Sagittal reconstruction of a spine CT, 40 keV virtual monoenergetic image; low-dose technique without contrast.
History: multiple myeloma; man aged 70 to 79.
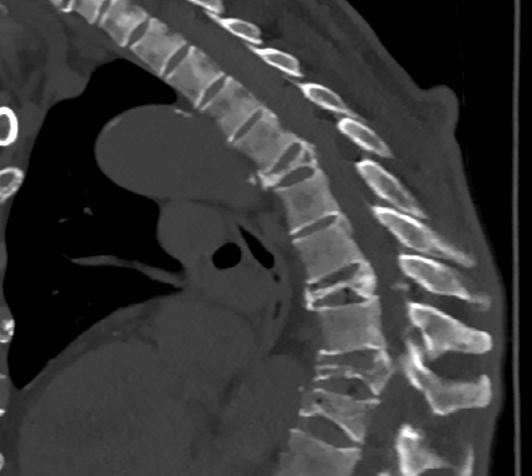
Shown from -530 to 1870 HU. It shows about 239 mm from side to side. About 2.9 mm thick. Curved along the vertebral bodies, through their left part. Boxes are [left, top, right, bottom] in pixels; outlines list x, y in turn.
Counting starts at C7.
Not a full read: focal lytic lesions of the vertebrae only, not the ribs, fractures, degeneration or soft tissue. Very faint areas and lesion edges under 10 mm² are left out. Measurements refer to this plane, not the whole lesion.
The image shows C7 to L1.
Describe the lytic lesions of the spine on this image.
6 x 5 mm focal lytic lesion, at [219, 99, 229, 109]. Focal lytic lesion, partly shown, at [306, 463, 330, 475].
Summary: two focal lytic lesions.